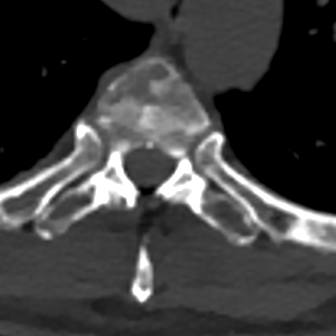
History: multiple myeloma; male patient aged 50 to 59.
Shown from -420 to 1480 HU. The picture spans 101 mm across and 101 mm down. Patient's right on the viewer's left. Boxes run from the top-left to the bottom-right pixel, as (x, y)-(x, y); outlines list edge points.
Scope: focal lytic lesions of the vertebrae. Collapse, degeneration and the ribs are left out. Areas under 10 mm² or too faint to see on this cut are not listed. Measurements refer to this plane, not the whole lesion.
Axial CT of the spine, zoomed in, virtual monoenergetic reconstruction at 40 keV; non-contrast, dual-layer spectral CT.
Region: thoracic spine.
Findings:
[{"label": "osteolytic lesion", "size": "19 x 10 mm", "location": "outline (154, 64) (162, 65) (168, 74) (149, 81) (149, 94) (155, 98) (153, 102) (145, 102) (142, 97) (133, 95) (126, 95) (117, 102) (111, 101) (111, 97) (126, 92) (136, 82) (137, 71) (147, 70)"}]